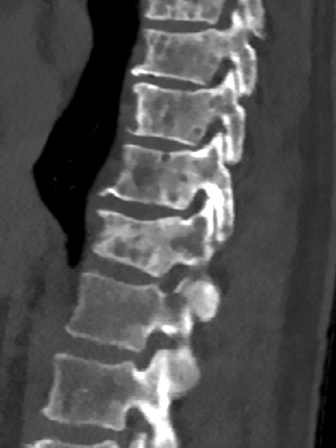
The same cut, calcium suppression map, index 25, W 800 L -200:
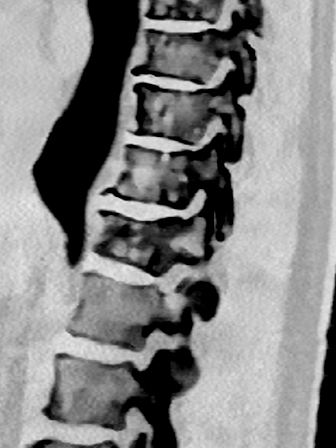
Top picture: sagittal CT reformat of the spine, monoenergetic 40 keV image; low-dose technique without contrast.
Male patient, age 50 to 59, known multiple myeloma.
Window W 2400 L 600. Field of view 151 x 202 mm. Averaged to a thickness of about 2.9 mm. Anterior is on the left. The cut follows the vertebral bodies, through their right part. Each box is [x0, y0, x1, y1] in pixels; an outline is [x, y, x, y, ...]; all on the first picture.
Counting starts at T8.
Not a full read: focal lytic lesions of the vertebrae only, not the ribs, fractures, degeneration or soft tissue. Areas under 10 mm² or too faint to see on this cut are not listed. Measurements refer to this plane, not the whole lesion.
Vertebrae in view: T8 to L3.
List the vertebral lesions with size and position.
0.8 x 0.4 cm lytic lesion, at [155, 37, 164, 53]. Lytic lesion, 0.6 x 0.3 cm, at [129, 118, 136, 130]. 1.0 x 0.4 cm lytic lesion, seen as 2 separate areas, of which the first was measured, [164, 113, 173, 134] and [153, 99, 160, 109]. Lytic lesion, 2.1 x 1.1 cm, at [132, 153, 158, 198]. Lytic lesion, 1.2 x 0.7 cm, at [114, 241, 139, 259]. Lytic lesion, 1.6 x 1.0 cm, at [170, 233, 202, 254]. 0.9 x 0.8 cm lytic lesion, at [166, 294, 185, 312]. Lytic lesion, 0.9 x 0.5 cm, at [62, 393, 73, 412]. 1.2 x 0.9 cm lytic lesion, at [92, 376, 116, 399].
Summary: nine lytic lesions. Largest: 2.1 x 1.1 cm.